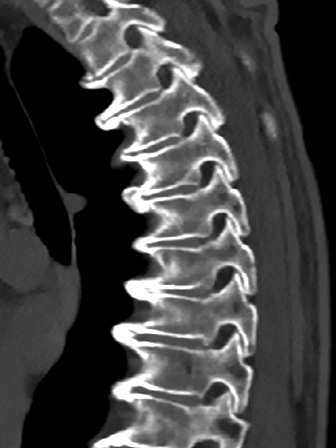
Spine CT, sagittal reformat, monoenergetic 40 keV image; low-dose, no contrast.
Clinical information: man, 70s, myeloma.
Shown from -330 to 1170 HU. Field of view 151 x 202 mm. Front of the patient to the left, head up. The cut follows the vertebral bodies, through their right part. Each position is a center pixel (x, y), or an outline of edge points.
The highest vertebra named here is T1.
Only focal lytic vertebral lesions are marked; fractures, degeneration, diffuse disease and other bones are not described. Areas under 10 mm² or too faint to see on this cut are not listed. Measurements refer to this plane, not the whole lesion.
The image shows T1 to T10.
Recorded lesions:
Lytic lesion, 8 by 6 mm, at center (163, 436).
Total: one lytic lesion.